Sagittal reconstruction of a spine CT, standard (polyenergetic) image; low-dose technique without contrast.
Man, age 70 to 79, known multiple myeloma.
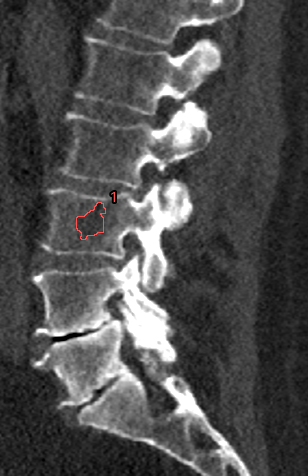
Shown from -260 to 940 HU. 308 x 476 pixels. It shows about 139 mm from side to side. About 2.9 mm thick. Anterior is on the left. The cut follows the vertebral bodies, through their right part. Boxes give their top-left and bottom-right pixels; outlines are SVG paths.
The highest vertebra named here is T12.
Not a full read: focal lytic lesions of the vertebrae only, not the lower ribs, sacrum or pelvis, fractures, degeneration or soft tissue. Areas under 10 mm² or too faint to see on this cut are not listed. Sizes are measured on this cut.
Vertebrae in view: T12 to L5.
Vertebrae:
T12: x1=97 y1=0 x2=243 y2=65; L1: x1=75 y1=36 x2=220 y2=121; L2: x1=60 y1=110 x2=209 y2=215; L3: x1=41 y1=184 x2=191 y2=291; L4: x1=32 y1=256 x2=170 y2=336; L5: x1=34 y1=309 x2=176 y2=405
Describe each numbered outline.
1. 18 x 12 mm focal osteolytic lesion, at x1=77 y1=203 x2=104 y2=238.